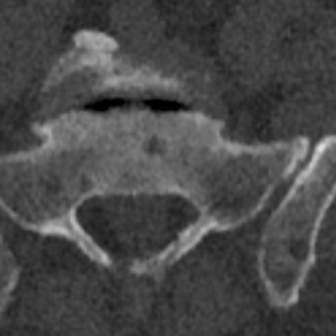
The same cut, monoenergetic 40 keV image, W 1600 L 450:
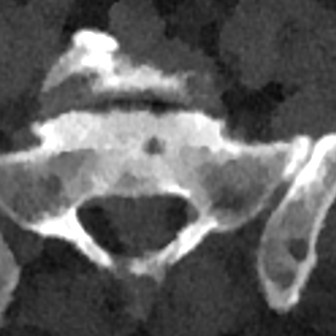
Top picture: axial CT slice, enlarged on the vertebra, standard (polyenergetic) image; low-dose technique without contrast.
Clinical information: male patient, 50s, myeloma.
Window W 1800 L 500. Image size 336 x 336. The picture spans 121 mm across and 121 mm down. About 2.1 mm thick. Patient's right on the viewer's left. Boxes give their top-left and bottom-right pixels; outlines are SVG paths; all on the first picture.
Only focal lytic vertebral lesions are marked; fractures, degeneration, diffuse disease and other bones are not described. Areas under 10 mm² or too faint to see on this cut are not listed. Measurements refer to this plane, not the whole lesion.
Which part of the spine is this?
Region: lumbar spine.
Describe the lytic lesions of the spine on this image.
No lytic lesion was outlined on this cut.